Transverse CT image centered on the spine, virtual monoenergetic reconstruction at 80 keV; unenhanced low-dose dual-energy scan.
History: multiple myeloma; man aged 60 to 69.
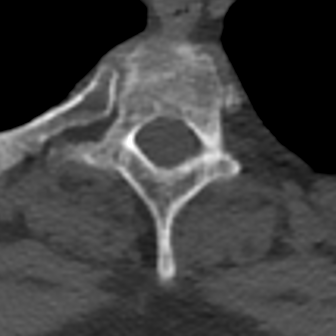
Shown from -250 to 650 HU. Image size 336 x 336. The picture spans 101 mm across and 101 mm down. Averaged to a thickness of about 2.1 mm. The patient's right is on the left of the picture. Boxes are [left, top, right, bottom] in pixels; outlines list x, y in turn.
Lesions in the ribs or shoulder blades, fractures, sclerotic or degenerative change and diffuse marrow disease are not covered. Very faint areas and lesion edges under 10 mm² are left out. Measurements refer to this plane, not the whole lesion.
Thoracic spine.
Vertebra: [50, 47, 241, 278].
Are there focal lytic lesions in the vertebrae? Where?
No lytic lesion is recorded on this cut.